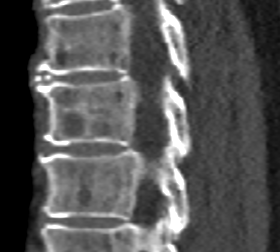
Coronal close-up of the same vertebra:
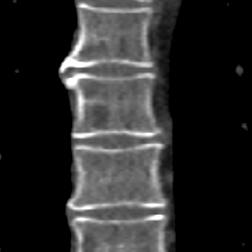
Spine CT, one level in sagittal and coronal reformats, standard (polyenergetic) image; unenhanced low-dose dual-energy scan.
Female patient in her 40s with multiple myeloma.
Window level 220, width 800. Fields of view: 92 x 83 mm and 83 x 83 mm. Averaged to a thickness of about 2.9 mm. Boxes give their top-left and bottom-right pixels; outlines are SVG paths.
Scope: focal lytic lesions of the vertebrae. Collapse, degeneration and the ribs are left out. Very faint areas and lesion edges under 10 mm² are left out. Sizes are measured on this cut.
The pictures show the thoracic spine.
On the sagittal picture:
5 mm focal osteolytic lesion, at x1=56 y1=49 x2=67 y2=64. Focal osteolytic lesion, 8 mm, at x1=65 y1=114 x2=82 y2=136; about 50 HU inside. Focal osteolytic lesion, 4 mm, at x1=97 y1=123 x2=109 y2=135. Focal osteolytic lesion, 9 mm, at x1=77 y1=179 x2=90 y2=205.
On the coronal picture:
Focal osteolytic lesion, 9 mm, at x1=87 y1=106 x2=107 y2=128; about 50 HU inside. Partly shown focal osteolytic lesion, at x1=82 y1=234 x2=95 y2=251.
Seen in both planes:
Sagittal x1=65 y1=114 x2=82 y2=136 matches coronal x1=87 y1=106 x2=107 y2=128; AP 6 mm, transverse 7 mm, craniocaudal 7 mm.